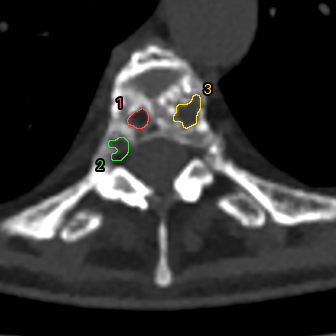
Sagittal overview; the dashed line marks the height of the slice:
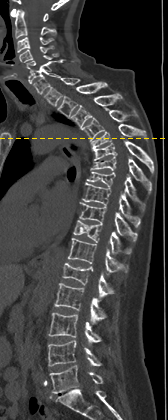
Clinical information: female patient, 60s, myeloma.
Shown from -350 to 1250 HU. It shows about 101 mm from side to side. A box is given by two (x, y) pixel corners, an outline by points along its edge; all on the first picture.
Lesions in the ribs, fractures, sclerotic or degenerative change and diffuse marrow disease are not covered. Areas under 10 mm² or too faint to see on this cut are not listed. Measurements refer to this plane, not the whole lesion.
Top picture: spine CT, axial close-up, virtual monoenergetic reconstruction at 40 keV; low-dose technique without contrast.
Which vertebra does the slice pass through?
The slice cuts parts of T4, T5 and T6.
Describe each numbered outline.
1. Lytic lesion, 6 x 5 mm, at (128, 109)-(147, 127).
2. Lytic lesion, 7 x 6 mm, at (109, 138)-(127, 159).
3. Lytic lesion, 10 x 7 mm, at (174, 95)-(199, 127).